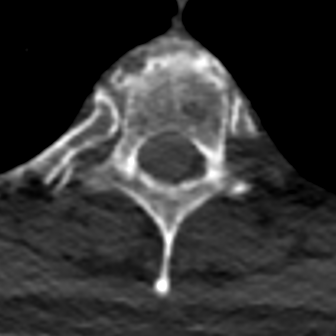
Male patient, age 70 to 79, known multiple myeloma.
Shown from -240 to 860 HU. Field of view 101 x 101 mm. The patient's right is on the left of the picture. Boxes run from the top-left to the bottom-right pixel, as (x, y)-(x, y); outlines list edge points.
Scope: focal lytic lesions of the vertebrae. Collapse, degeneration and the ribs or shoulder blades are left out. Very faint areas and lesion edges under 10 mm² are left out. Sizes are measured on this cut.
Spine CT, axial close-up, conventional reconstruction; non-contrast, dual-layer spectral CT.
Region: thoracic spine.
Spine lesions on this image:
| Finding | Size | Location |
|---|---|---|
| osteolytic lesion | 0.8 x 0.5 cm | outline (128, 55) (143, 56) (143, 64) (135, 72) (129, 72) (121, 67) (121, 62) |
| osteolytic lesion | 0.7 x 0.4 cm | (183, 103)-(205, 121) |